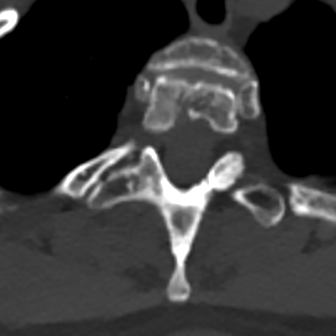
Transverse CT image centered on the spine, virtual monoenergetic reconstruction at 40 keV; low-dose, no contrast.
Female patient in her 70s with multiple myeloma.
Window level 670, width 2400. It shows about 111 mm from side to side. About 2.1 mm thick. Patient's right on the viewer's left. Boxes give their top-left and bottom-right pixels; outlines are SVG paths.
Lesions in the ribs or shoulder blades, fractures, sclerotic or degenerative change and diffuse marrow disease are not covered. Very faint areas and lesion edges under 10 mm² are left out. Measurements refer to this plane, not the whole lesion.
Region: thoracic spine.
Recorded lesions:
| Finding | Size | Location |
|---|---|---|
| focal osteolytic lesion | 17 x 8 mm | outline M210 94H213L211 107L226 112L219 119L212 117L207 110H195L191 106L182 114L177 104L180 97L183 101H193Z |